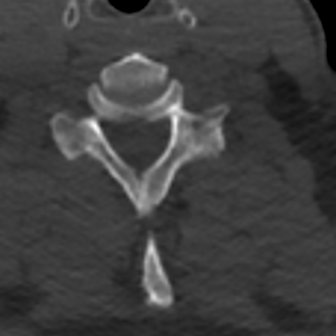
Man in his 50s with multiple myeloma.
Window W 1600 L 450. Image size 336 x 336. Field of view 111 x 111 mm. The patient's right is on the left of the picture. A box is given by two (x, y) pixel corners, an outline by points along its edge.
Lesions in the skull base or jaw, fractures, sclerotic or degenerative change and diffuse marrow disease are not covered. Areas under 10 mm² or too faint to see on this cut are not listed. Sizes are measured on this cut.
Spine CT, axial close-up, standard (polyenergetic) image; unenhanced low-dose dual-energy scan.
The slice lies in the cervical spine.
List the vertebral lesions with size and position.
No lytic lesion was outlined on this cut.